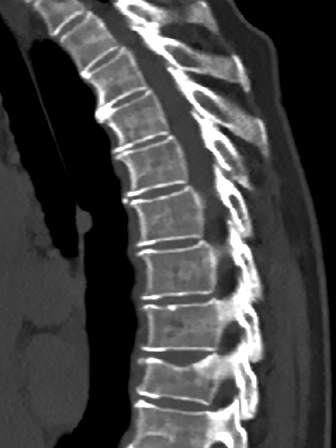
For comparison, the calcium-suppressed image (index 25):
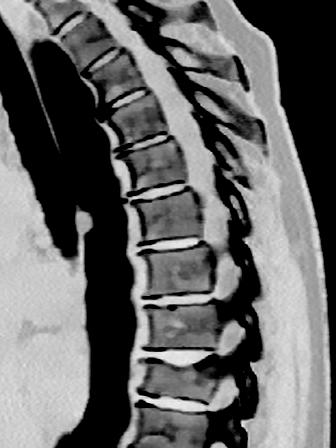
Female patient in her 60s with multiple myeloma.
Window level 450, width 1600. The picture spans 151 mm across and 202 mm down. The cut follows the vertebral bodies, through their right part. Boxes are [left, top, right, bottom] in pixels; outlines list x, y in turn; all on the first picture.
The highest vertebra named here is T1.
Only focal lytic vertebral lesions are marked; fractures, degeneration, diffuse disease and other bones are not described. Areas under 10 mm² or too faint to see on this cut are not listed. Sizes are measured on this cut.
Top picture: sagittal CT reformat of the spine, virtual monoenergetic reconstruction at 40 keV; non-contrast, dual-layer spectral CT.
The image shows T1 to T10.
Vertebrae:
T1: [34, 0, 84, 34]
T2: [61, 0, 214, 74]
T3: [85, 27, 249, 117]
T4: [100, 69, 266, 152]
T5: [118, 113, 249, 195]
T6: [130, 169, 251, 245]
T7: [139, 224, 261, 300]
T8: [143, 284, 262, 361]
T9: [138, 341, 257, 417]
T10: [128, 399, 246, 447]
Spine lesions on this image:
| Finding | Size | Location |
|---|---|---|
| focal lytic lesion | 5 by 3 mm | [71, 36, 80, 45] |
| focal lytic lesion | 8 by 5 mm | [179, 55, 196, 65] |
| focal lytic lesion | 8 by 3 mm | [172, 266, 178, 282] |
| focal lytic lesion | 6 by 4 mm | [171, 317, 182, 326] |